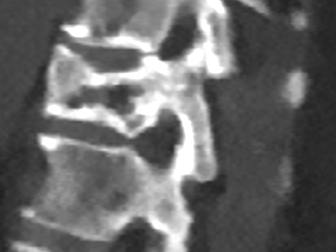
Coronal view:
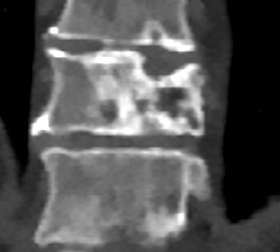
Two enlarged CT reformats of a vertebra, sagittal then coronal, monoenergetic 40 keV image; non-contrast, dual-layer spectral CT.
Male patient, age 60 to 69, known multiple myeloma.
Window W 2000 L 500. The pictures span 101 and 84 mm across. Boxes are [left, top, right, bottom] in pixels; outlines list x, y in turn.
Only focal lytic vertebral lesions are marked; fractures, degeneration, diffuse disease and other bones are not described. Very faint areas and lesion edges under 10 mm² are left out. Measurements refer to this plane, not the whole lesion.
The pictures show the thoracic spine.
The pictures are centered on T11. Neighbors in view: T10 and T12.
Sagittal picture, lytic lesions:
5 mm lytic lesion, at [67, 96, 82, 107].
8 mm lytic lesion, at [106, 86, 130, 108].
6 mm lytic lesion, at [109, 193, 124, 210].
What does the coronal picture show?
- Partly shown lytic lesion, at [97, 0, 115, 20].
- 5 mm lytic lesion, at [101, 102, 115, 118].
- 15 mm lytic lesion, outline [171, 89, 178, 89, 183, 94, 175, 106, 190, 113, 197, 124, 195, 128, 188, 123, 186, 115, 172, 115, 170, 109, 162, 107, 162, 91].
- 6 mm lytic lesion, at [162, 190, 177, 210].
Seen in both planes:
The lesion at [106, 86, 130, 108] (sagittal) is the one at [162, 89, 197, 128] (coronal).
The lesion at [109, 193, 124, 210] (sagittal) is the one at [162, 190, 177, 210] (coronal).